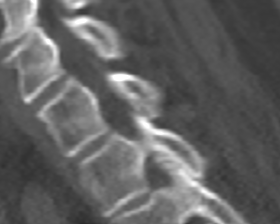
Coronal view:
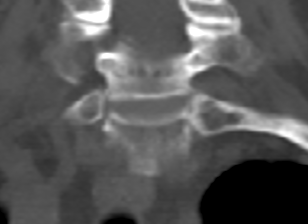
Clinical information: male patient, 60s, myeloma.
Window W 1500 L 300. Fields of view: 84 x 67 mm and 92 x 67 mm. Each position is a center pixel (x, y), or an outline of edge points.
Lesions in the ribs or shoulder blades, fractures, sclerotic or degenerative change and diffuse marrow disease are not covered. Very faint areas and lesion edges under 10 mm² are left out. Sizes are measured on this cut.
Spine CT, one level in sagittal and coronal reformats, conventional reconstruction; low-dose technique without contrast.
The pictures show the cervical and thoracic spine.
The pictures are centered on T1. Neighbors in view: C6, C7, T2 and T3.
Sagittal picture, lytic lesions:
0.6 x 0.5 cm lytic lesion, at center (59, 113).
0.5 x 0.4 cm lytic lesion, at center (68, 139).
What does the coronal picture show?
- 0.8 x 0.5 cm lytic lesion, at center (171, 129).
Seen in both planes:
Sagittal center (59, 113) matches coronal center (171, 129); AP 5 mm, transverse 7 mm, craniocaudal 6 mm.